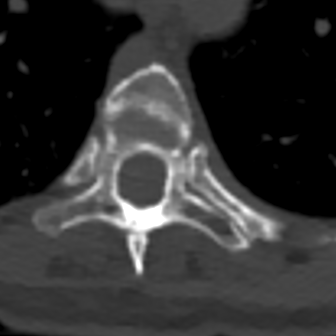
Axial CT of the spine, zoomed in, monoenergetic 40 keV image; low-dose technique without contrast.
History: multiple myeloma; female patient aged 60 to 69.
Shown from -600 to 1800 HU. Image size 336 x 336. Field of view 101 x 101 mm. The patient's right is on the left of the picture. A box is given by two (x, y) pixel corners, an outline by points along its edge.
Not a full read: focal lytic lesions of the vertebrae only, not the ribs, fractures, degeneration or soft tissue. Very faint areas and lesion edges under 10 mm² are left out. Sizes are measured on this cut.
Thoracic spine.
Recorded lesions:
No focal lytic lesion is marked on this image.